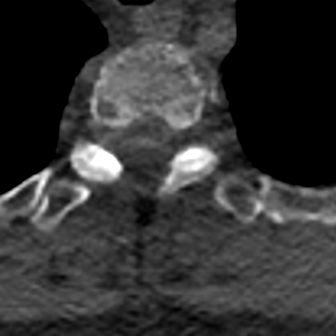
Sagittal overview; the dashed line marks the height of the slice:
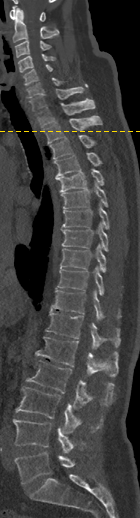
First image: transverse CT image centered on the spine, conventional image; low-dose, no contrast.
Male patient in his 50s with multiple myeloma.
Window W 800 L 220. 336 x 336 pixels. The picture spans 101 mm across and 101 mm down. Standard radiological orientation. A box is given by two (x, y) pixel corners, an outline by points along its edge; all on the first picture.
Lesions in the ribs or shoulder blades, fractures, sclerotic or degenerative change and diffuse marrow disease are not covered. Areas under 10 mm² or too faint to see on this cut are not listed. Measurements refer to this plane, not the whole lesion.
The slice cuts parts of T2 and T3.
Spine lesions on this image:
Osteolytic lesion, 6 mm, at (97, 103)-(116, 118).
In all, one osteolytic lesion on this image.